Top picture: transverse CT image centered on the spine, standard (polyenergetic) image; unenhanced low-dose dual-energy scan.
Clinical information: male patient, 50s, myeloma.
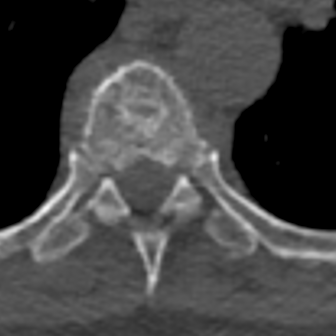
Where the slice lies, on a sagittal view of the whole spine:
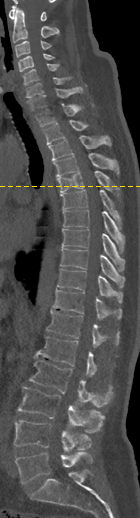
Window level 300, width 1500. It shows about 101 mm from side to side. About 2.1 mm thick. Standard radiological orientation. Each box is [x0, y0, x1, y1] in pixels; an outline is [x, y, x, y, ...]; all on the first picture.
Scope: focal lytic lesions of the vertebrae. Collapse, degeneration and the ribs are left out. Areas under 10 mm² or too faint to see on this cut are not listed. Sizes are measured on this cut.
Levels in the slice: T5 and T6.
Findings:
- Lytic lesion, 9 x 5 mm, seen as 3 separate areas, of which the first was measured, [128, 73, 156, 88], [103, 102, 116, 117] and [112, 83, 120, 98].